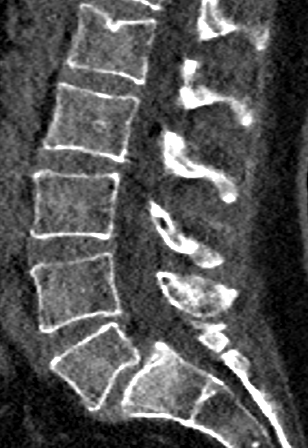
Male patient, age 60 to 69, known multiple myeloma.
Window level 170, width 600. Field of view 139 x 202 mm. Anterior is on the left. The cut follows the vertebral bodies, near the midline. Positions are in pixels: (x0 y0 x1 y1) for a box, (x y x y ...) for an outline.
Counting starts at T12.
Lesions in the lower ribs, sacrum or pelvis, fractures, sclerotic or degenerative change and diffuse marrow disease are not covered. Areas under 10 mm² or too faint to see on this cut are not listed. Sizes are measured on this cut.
Spine CT, sagittal reformat, conventional image; low-dose, no contrast.
The image shows T12 to L5.
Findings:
Focal osteolytic lesion, 0.7 x 0.4 cm, at (90 271 103 280).
Summary: one focal osteolytic lesion.